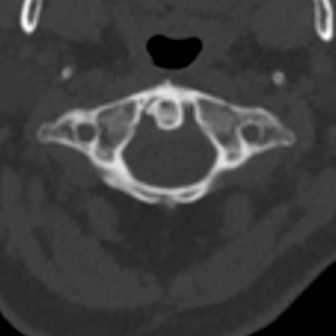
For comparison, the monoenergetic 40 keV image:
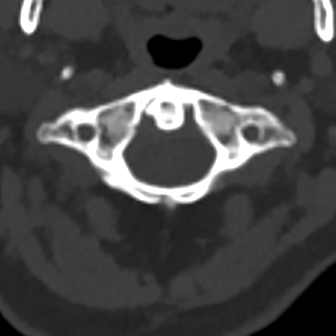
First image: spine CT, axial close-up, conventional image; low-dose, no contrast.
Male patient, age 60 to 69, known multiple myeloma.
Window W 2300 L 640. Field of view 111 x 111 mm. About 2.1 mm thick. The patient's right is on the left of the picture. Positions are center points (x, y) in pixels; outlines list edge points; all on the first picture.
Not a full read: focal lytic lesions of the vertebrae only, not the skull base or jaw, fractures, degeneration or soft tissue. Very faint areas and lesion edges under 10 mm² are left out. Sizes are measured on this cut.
Levels in the slice: C1 and C2.
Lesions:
No focal lytic lesion is marked on this image.